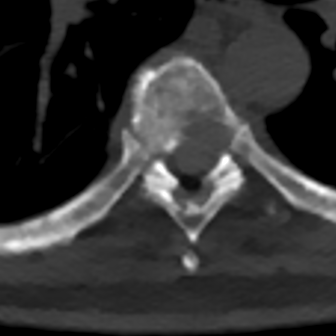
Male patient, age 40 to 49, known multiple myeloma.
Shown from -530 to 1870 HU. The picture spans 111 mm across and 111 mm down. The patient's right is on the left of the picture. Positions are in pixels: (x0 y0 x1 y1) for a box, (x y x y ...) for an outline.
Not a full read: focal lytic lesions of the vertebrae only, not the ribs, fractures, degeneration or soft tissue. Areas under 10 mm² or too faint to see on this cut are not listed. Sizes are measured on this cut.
Transverse CT image centered on the spine, 40 keV virtual monoenergetic image; low-dose, no contrast.
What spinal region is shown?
The slice lies in the thoracic spine.
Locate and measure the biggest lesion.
15 by 9 mm focal osteolytic lesion, at (181 107 224 136).